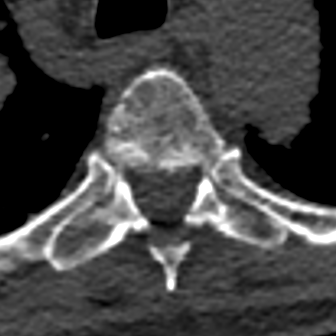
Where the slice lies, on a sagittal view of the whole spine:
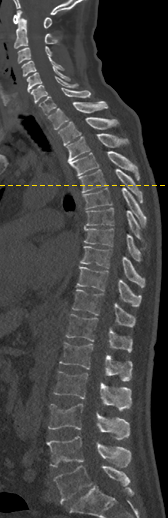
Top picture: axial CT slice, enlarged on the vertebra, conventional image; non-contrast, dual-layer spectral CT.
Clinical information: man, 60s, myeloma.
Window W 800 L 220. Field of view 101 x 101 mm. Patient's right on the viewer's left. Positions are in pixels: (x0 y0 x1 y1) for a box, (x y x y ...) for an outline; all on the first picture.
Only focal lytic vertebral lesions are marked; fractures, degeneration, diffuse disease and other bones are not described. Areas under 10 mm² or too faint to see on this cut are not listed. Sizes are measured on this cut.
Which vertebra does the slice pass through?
The slice cuts parts of T5 and T6.
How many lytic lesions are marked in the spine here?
Two osteolytic lesions.
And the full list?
- Osteolytic lesion, 0.7 x 0.5 cm, seen as 2 separate areas, of which the first was measured, (137 83 153 106) and (183 111 195 129).
- Osteolytic lesion, 0.7 x 0.5 cm, at (154 114 172 136).